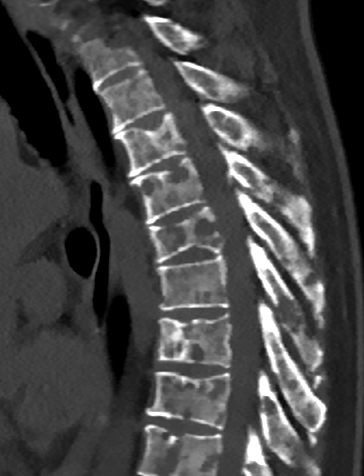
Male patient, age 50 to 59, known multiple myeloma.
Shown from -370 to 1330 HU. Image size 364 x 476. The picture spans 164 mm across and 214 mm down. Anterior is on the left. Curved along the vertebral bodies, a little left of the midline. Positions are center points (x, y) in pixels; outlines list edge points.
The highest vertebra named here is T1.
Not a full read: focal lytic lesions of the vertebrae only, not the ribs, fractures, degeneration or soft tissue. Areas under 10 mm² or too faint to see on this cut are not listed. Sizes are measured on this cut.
Sagittal CT reformat of the spine, monoenergetic 40 keV image; low-dose, no contrast.
Vertebrae in view: T1 to T10.
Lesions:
| Label | Size on this cut | Position |
|---|---|---|
| focal osteolytic lesion | partly visible | outline (32, 0) (50, 0) (41, 2) (39, 7) (53, 5) (58, 0) (115, 0) (112, 13) (106, 15) (117, 20) (109, 21) (116, 22) (113, 29) (128, 36) (133, 43) (133, 47) (122, 46) (116, 52) (121, 54) (121, 59) (126, 55) (133, 56) (133, 61) (116, 68) (117, 61) (110, 55) (112, 50) (101, 37) (82, 41) (80, 35) (86, 31) (85, 26) (80, 26) (70, 36) (74, 52) (68, 53) (58, 46) (52, 33) (38, 22) (40, 20) (28, 12) |
| focal osteolytic lesion | 7 x 6 mm | center (153, 152) |
| focal osteolytic lesion | 9 x 7 mm | seen as 2 separate areas, of which the first was measured, center (179, 174) and center (147, 187) |
| focal osteolytic lesion | 5 x 2 mm | center (172, 193) |
| focal osteolytic lesion | 12 x 8 mm | center (176, 237) |
| focal osteolytic lesion | 14 x 11 mm | center (207, 232) |
| focal osteolytic lesion | 7 x 5 mm | center (202, 297) |
| focal osteolytic lesion | 9 x 6 mm | seen as 2 separate areas, of which the first was measured, center (196, 351) and center (168, 348) |
| focal osteolytic lesion | 7 x 4 mm | center (211, 330) |
| focal osteolytic lesion | 4 x 3 mm | center (165, 380) |
| focal osteolytic lesion | 12 x 9 mm | seen as 4 separate areas, of which the first was measured, center (211, 389), center (165, 391), center (187, 415) and center (168, 405) |
| focal osteolytic lesion | partly visible | center (167, 458) |
| focal osteolytic lesion | 10 x 5 mm | center (209, 463) |